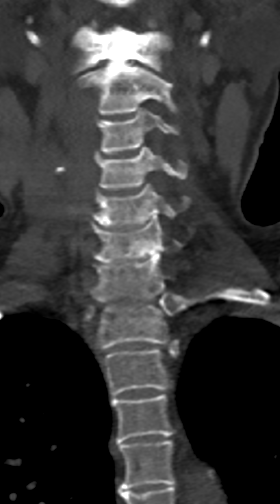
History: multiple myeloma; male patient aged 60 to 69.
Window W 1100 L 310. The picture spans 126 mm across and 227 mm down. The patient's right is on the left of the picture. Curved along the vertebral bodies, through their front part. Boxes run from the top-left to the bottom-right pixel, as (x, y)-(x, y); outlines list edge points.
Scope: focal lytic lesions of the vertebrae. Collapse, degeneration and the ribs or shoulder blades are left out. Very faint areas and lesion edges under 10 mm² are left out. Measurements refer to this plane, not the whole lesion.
Coronal CT reformat of the spine, standard (polyenergetic) image; non-contrast, dual-layer spectral CT.
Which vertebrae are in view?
The image shows C1 to T5.
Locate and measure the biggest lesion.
- 0.7 x 0.4 cm focal lytic lesion, at (132, 459)-(140, 474).